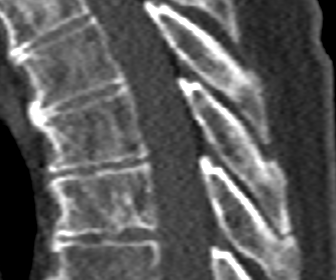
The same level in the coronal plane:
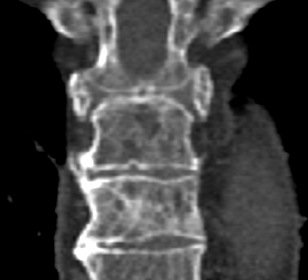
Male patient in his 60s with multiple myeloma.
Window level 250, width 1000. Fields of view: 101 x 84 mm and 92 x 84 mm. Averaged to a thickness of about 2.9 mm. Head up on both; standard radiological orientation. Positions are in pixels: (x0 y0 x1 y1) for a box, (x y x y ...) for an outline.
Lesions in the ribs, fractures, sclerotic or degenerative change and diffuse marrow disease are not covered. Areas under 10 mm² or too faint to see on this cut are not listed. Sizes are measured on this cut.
Sagittal and coronal CT close-ups of one vertebra, standard (polyenergetic) image; low-dose technique without contrast.
The pictures show the thoracic spine.
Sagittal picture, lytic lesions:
Osteolytic lesion, 11 x 5 mm, outline (10 7 16 9 32 31 32 36 24 41 18 39 19 30 14 28 14 20 7 15). Partly visible osteolytic lesion, at (59 0 71 17). 7 x 5 mm osteolytic lesion, at (50 63 67 87). 7 x 4 mm osteolytic lesion, at (115 100 127 121). Osteolytic lesion, 15 x 5 mm, outline (75 181 90 198 91 208 101 217 96 227 85 219 75 193 66 190 66 187); mean about 80 HU. Osteolytic lesion, 7 x 3 mm, at (134 188 144 209). Partly visible osteolytic lesion, at (69 250 110 279); mean about 40 HU.
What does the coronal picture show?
9 x 5 mm osteolytic lesion, outline (140 106 160 125 157 132 153 133 133 119 133 114). 6 x 3 mm osteolytic lesion, at (174 192 186 209).
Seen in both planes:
The lesion at (115 100 127 121) (sagittal) is the one at (132 106 160 133) (coronal): 4 mm front to back, 8 mm side to side, 8 mm tall.